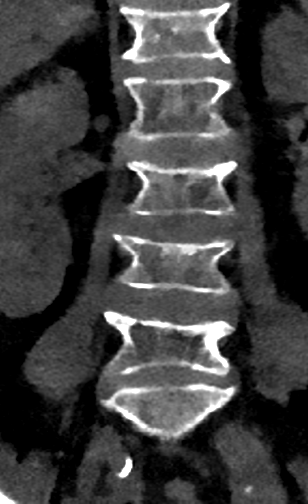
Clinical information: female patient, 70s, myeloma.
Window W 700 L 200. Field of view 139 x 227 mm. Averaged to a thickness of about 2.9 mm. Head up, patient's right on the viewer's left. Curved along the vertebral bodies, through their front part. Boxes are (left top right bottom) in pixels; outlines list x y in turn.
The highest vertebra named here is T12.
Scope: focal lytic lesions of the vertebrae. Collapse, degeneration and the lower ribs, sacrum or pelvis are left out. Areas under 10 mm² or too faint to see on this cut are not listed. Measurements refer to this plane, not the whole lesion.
Coronal CT reformat of the spine, monoenergetic 40 keV image; unenhanced low-dose dual-energy scan.
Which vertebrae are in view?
Vertebrae in view: T12 to L5.
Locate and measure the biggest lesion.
Focal osteolytic lesion, 16 mm, at (189 178 215 207).
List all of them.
Focal osteolytic lesion, 11 mm, at (145 99 159 120).
Focal osteolytic lesion, 7 mm, at (173 174 187 182).
Focal osteolytic lesion, 16 mm, at (189 178 215 207).